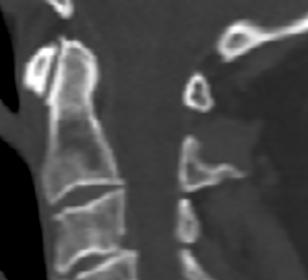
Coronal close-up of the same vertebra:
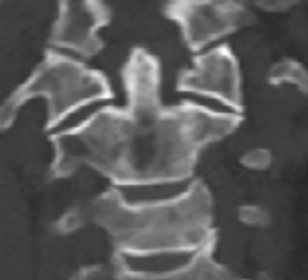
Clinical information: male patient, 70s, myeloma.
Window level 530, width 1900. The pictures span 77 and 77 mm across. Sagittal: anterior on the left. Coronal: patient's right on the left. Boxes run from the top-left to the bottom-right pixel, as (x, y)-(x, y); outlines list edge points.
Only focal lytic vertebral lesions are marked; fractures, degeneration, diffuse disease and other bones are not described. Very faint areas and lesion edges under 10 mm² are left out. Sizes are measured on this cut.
Sagittal and coronal CT close-ups of one vertebra, standard (polyenergetic) image; non-contrast, dual-layer spectral CT.
Region: cervical spine.
Centered on C2. Also in view: C1, C3 and C4.
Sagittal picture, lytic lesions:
Focal osteolytic lesion, 14 x 6 mm, outline (70, 123) (76, 124) (75, 137) (87, 138) (96, 146) (100, 159) (98, 169) (85, 165) (83, 151) (62, 146) (58, 134) (64, 125).
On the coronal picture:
7 x 4 mm focal osteolytic lesion, at (63, 137)-(89, 155). Focal osteolytic lesion, 10 x 6 mm, at (134, 133)-(156, 169).
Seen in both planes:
The lesion at (58, 123)-(100, 169) (sagittal) is the one at (134, 133)-(156, 169) (coronal): 11 mm front to back, 6 mm side to side, 12 mm tall.